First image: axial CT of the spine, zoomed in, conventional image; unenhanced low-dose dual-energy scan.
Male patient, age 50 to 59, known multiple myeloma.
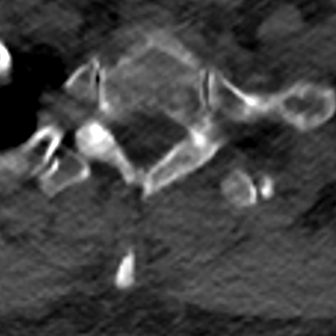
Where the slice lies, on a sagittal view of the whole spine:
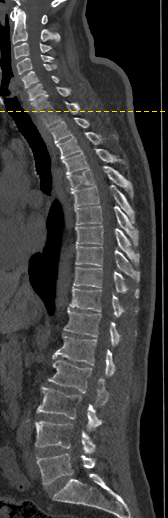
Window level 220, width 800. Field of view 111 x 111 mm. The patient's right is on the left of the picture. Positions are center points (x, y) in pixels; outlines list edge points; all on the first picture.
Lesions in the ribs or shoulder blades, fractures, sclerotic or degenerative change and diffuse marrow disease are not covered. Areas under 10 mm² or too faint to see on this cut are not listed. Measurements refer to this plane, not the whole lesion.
The slice cuts parts of C7, T1 and T2.
Lesions:
17 x 10 mm osteolytic lesion, outline (162, 85) (174, 87) (186, 85) (192, 88) (199, 101) (196, 118) (192, 119) (188, 115) (188, 110) (182, 106) (182, 98) (177, 93) (169, 99) (177, 103) (177, 107) (165, 107) (163, 103) (153, 100) (153, 89).
Total: one osteolytic lesion.